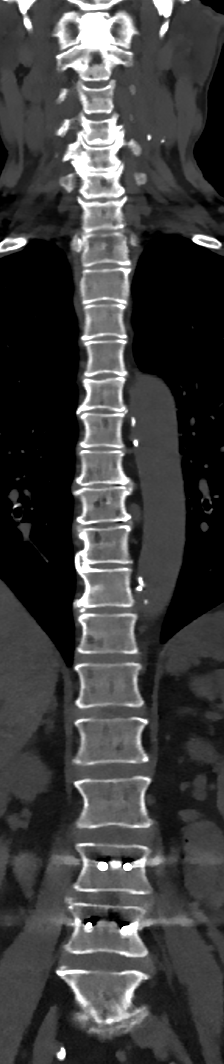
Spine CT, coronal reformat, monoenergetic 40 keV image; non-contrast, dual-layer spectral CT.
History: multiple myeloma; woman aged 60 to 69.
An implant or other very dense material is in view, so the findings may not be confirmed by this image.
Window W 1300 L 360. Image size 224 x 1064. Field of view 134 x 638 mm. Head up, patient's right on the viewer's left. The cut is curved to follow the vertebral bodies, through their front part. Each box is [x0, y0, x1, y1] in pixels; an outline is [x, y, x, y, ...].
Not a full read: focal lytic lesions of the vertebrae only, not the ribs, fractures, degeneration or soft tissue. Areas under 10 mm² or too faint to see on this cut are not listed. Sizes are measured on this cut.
Levels shown: C1 to L5.
Vertebrae:
C1: [57, 12, 132, 48]
C2: [56, 23, 132, 80]
C3: [58, 81, 114, 113]
C4: [57, 115, 120, 143]
C5: [63, 133, 139, 170]
C6: [59, 163, 146, 198]
C7: [78, 197, 125, 231]
T1: [81, 233, 129, 266]
T2: [80, 268, 129, 302]
T3: [82, 305, 125, 338]
T4: [84, 340, 125, 375]
T5: [78, 377, 125, 410]
T6: [80, 414, 124, 447]
T7: [77, 451, 129, 485]
T8: [74, 487, 131, 523]
T9: [75, 526, 130, 565]
T10: [75, 567, 133, 609]
T11: [77, 613, 137, 653]
T12: [75, 663, 143, 707]
L1: [75, 718, 147, 764]
L2: [75, 777, 152, 827]
L3: [75, 843, 149, 892]
L4: [65, 904, 147, 956]
L5: [58, 970, 144, 1023]
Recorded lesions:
1.0 x 0.8 cm focal lytic lesion, at [89, 52, 101, 65]. Focal lytic lesion, 0.8 x 0.4 cm, at [100, 179, 111, 187]. 1.0 x 0.9 cm focal lytic lesion, at [103, 237, 118, 253]. 0.6 x 0.3 cm focal lytic lesion, at [102, 418, 107, 427]. Focal lytic lesion, 0.9 x 0.6 cm, at [94, 496, 105, 507]. Focal lytic lesion, 0.6 x 0.4 cm, at [94, 532, 100, 542]. Focal lytic lesion, 0.6 x 0.5 cm, at [86, 635, 93, 643]. Focal lytic lesion, 0.7 x 0.4 cm, in 2 parts (size of the first), [124, 791, 132, 799] and [129, 785, 136, 790].
In all, eight focal lytic lesions on this image.